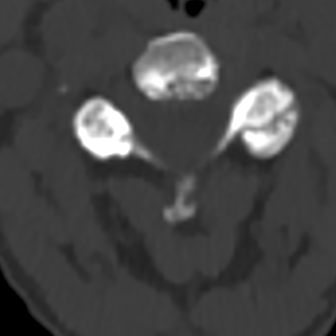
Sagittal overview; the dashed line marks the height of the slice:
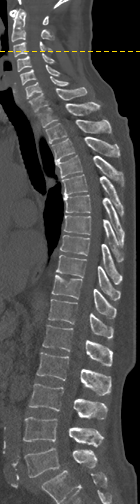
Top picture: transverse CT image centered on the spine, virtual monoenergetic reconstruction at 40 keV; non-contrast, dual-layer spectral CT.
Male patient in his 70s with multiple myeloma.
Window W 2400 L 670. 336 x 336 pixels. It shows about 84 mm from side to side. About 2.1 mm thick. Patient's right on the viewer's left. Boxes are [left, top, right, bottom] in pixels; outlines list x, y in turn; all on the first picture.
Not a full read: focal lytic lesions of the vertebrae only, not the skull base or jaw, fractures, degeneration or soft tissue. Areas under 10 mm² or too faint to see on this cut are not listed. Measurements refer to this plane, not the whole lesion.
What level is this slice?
The slice cuts parts of C3 and C4.
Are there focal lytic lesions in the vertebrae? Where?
No lytic lesion was outlined on this cut.